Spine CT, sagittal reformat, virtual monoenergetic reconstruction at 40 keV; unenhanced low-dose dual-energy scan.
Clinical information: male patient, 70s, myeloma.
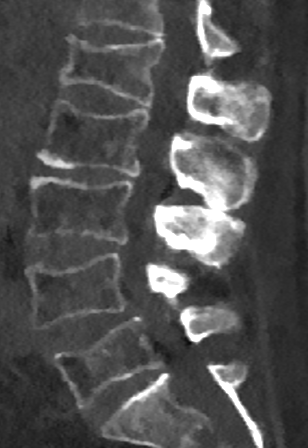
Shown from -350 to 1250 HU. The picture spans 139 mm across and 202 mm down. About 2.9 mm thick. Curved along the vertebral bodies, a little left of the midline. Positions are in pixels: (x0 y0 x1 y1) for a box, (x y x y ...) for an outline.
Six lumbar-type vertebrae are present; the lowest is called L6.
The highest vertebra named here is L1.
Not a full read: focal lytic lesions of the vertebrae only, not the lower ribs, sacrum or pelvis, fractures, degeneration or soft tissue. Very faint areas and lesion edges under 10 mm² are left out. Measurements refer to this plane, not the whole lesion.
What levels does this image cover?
Levels shown: L1 to L6.
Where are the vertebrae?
L1: (76 0 234 58); L2: (61 36 271 139); L3: (37 101 255 209); L4: (29 177 245 267); L5: (27 252 190 329); L6: (55 307 234 407)
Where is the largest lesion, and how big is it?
26 by 16 mm osteolytic lesion, in 2 parts (size of the first), outline (50 183 54 184 58 189 77 189 81 199 77 196 71 196 66 200 60 214 60 223 54 229 42 231 37 229 38 225 41 224 37 212 38 197 46 190 46 185) and outline (114 186 118 189 125 187 125 191 120 194 119 199 115 201 114 207 111 210 114 216 112 224 108 228 103 228 97 220 96 211 100 209 96 206 97 201 94 197 103 196 107 189).
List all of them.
- 9 by 4 mm osteolytic lesion, at (72 61 86 75).
- 8 by 6 mm osteolytic lesion, at (64 116 81 130).
- 26 by 16 mm osteolytic lesion, in 2 parts (size of the first), outline (50 183 54 184 58 189 77 189 81 199 77 196 71 196 66 200 60 214 60 223 54 229 42 231 37 229 38 225 41 224 37 212 38 197 46 190 46 185) and outline (114 186 118 189 125 187 125 191 120 194 119 199 115 201 114 207 111 210 114 216 112 224 108 228 103 228 97 220 96 211 100 209 96 206 97 201 94 197 103 196 107 189).
- 10 by 8 mm osteolytic lesion, at (36 275 54 292).
- 5 by 4 mm osteolytic lesion, at (59 280 68 288).
- 11 by 9 mm osteolytic lesion, at (95 289 117 308).
- 20 by 10 mm osteolytic lesion, outline (64 358 76 358 84 363 84 372 86 374 84 381 90 383 99 382 90 388 89 393 82 394 78 390 78 384 70 377 70 370 63 364).
- 15 by 11 mm osteolytic lesion, at (122 338 149 368).